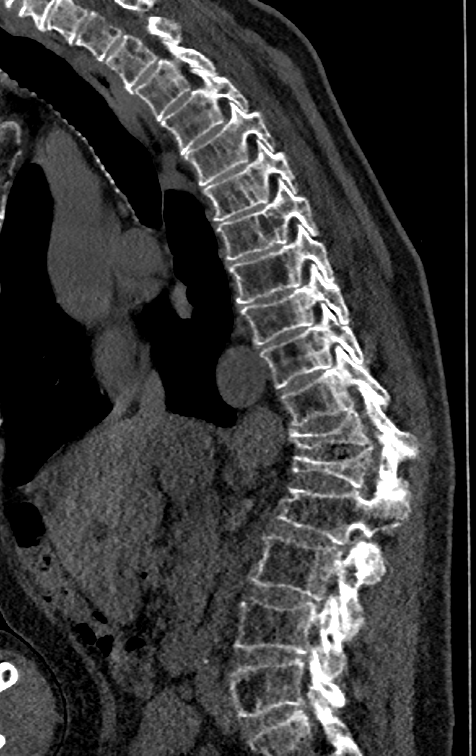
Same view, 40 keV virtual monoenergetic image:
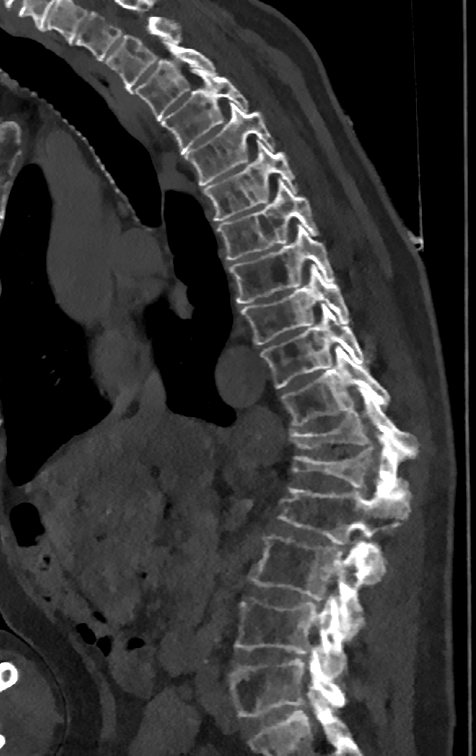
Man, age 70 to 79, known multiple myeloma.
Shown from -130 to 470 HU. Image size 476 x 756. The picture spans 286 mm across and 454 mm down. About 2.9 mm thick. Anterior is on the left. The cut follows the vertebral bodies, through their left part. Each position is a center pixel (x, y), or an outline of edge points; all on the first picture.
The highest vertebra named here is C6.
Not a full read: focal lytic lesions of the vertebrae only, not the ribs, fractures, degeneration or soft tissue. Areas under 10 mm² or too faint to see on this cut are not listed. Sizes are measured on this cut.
Top picture: sagittal CT reformat of the spine, conventional reconstruction; low-dose technique without contrast.
Levels shown: C6 to L5.
Findings:
- 5 by 3 mm focal lytic lesion, at center (112, 31).
- 15 by 7 mm focal lytic lesion, at center (135, 49); about 20 HU inside.
- 10 by 5 mm focal lytic lesion, in 2 parts (size of the first), center (155, 103) and center (174, 92).
- 20 by 12 mm focal lytic lesion, outline (179, 113) (185, 114) (185, 117) (182, 119) (182, 122) (187, 128) (190, 125) (196, 127) (197, 131) (196, 133) (193, 133) (191, 137) (188, 137) (185, 134) (184, 130) (177, 123) (171, 126) (168, 125) (167, 120); about 20 HU inside.
- 6 by 4 mm focal lytic lesion, at center (196, 109).
- 8 by 6 mm focal lytic lesion, in 3 parts (size of the first), center (209, 150), center (206, 163) and center (223, 152).
- 14 by 5 mm focal lytic lesion, in 4 parts (size of the first), center (238, 194), center (224, 205), center (259, 180) and center (255, 171); about 0 HU inside.
- 15 by 12 mm focal lytic lesion, in 3 parts (size of the first), center (269, 226), center (238, 240) and center (253, 238); about -10 HU inside.
- 14 by 9 mm focal lytic lesion, at center (252, 280); about -20 HU inside.
- 20 by 10 mm focal lytic lesion, at center (278, 269); about -40 HU inside.
- 22 by 14 mm focal lytic lesion, outline (279, 306) (282, 306) (285, 313) (288, 315) (289, 324) (279, 329) (273, 329) (268, 326) (265, 326) (263, 329) (265, 335) (261, 335) (256, 327) (256, 322) (253, 319) (253, 317) (257, 316) (262, 318) (262, 324) (266, 325) (269, 321) (274, 321) (277, 318) (276, 313); about -10 HU inside.
- 21 by 17 mm focal lytic lesion, in 2 parts (size of the first), outline (288, 343) (293, 343) (299, 350) (296, 359) (301, 363) (301, 367) (298, 369) (290, 370) (283, 376) (281, 370) (273, 361) (271, 353) (273, 351) (276, 351) (280, 356) (280, 366) (287, 367) (293, 360) (292, 357) (286, 355) (284, 350) (284, 346) and center (308, 364); about -40 HU inside.
- 11 by 6 mm focal lytic lesion, at center (311, 341).
- 19 by 13 mm focal lytic lesion, at center (310, 404); about -40 HU inside.
- 7 by 4 mm focal lytic lesion, at center (300, 465).
- 5 by 3 mm focal lytic lesion, at center (347, 471).
- 29 by 18 mm focal lytic lesion, in 2 parts (size of the first), outline (322, 499) (326, 499) (328, 502) (337, 502) (340, 505) (345, 499) (348, 499) (353, 503) (351, 509) (354, 514) (354, 520) (350, 523) (346, 523) (341, 518) (337, 517) (335, 519) (335, 527) (330, 529) (324, 526) (318, 527) (311, 523) (308, 519) (318, 512) (318, 507) (320, 505) (318, 500) and center (293, 510); about -20 HU inside.
- 36 by 21 mm focal lytic lesion, outline (290, 548) (314, 553) (314, 558) (302, 559) (301, 562) (295, 566) (300, 570) (307, 571) (300, 577) (303, 581) (279, 582) (274, 580) (262, 580) (270, 577) (270, 573) (278, 571) (273, 569) (271, 566) (273, 564) (271, 562) (283, 561) (290, 555); about -10 HU inside.
- 25 by 16 mm focal lytic lesion, at center (250, 692); about -50 HU inside.